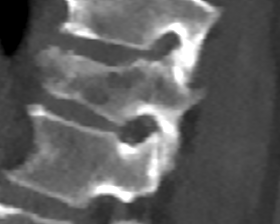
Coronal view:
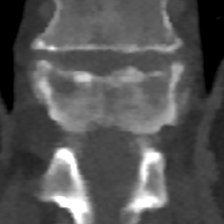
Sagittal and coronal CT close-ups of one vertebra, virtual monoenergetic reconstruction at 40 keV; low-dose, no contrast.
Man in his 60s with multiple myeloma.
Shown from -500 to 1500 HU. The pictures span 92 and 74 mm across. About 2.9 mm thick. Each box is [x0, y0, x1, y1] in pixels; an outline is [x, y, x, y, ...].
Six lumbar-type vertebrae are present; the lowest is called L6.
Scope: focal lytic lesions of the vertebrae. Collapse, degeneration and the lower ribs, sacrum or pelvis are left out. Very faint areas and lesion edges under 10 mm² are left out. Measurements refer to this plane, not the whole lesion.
Region: thoracic and lumbar spine.
The pictures are centered on T12. Neighbors in view: T11, L1 and L2.
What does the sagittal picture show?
12 x 6 mm osteolytic lesion, in 2 parts (size of the first), outline [135, 69, 140, 71, 142, 76, 132, 86, 109, 87, 106, 78, 110, 73, 122, 75] and outline [87, 88, 100, 90, 107, 94, 107, 101, 104, 105, 90, 102, 84, 97].
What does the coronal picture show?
- 10 x 5 mm osteolytic lesion, outline [50, 74, 71, 81, 77, 88, 69, 95, 56, 91, 48, 78].